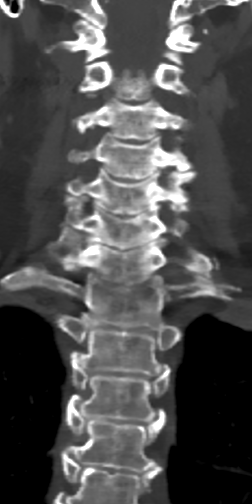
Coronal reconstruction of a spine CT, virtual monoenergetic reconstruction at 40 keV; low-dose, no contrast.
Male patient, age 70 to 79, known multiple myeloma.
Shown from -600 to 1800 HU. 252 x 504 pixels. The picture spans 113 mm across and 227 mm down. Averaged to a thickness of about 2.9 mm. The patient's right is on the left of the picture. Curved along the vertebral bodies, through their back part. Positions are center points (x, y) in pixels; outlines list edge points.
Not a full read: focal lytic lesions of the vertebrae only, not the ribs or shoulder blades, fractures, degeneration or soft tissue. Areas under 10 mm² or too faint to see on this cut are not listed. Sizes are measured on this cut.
Levels shown: C1 to T5.
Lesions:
- Osteolytic lesion, 0.6 x 0.4 cm, at center (148, 293).
- Osteolytic lesion, 0.7 x 0.5 cm, at center (133, 345).